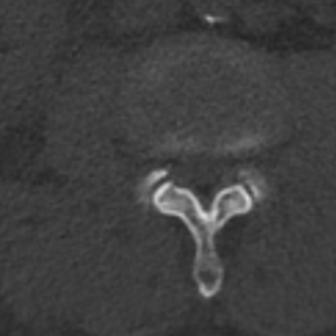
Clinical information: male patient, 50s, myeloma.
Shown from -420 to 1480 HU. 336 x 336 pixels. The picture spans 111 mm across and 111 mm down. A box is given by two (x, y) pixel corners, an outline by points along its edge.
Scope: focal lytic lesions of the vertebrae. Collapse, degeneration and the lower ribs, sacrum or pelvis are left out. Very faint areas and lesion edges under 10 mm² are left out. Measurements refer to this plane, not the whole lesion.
Transverse CT image centered on the spine, standard (polyenergetic) image; low-dose, no contrast.
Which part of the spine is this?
Lumbar spine.
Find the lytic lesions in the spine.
No focal lytic lesion is marked on this image.